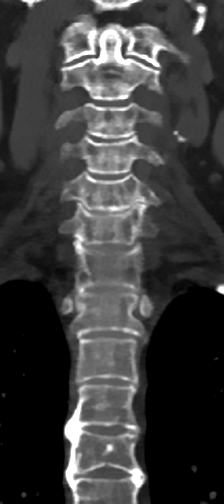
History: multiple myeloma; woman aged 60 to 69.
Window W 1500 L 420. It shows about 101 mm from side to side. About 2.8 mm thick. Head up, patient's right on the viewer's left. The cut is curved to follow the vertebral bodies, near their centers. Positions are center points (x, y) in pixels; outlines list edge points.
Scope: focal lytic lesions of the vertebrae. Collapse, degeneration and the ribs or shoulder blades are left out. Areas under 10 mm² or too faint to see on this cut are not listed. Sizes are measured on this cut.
Coronal reconstruction of a spine CT, 40 keV virtual monoenergetic image; unenhanced low-dose dual-energy scan.
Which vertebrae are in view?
Levels shown: C1 to T5.
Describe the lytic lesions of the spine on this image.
- 1.0 x 0.5 cm osteolytic lesion, at center (111, 71).
- 0.7 x 0.4 cm osteolytic lesion, at center (131, 113).
- 0.8 x 0.3 cm osteolytic lesion, at center (88, 229).
- 0.8 x 0.4 cm osteolytic lesion, at center (126, 229).
- 0.4 x 0.3 cm osteolytic lesion, at center (83, 275).
- 0.6 x 0.4 cm osteolytic lesion, at center (130, 273).
- 1.1 x 0.6 cm osteolytic lesion, at center (88, 408).
- 1.1 x 0.9 cm osteolytic lesion, at center (119, 455).
- 0.8 x 0.4 cm osteolytic lesion, at center (86, 485).